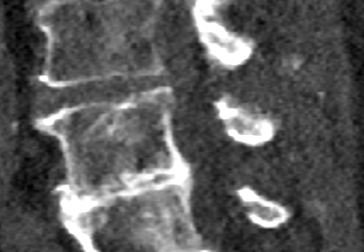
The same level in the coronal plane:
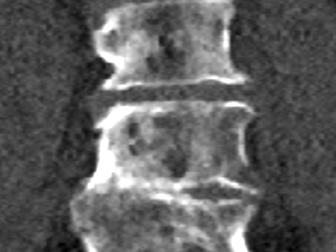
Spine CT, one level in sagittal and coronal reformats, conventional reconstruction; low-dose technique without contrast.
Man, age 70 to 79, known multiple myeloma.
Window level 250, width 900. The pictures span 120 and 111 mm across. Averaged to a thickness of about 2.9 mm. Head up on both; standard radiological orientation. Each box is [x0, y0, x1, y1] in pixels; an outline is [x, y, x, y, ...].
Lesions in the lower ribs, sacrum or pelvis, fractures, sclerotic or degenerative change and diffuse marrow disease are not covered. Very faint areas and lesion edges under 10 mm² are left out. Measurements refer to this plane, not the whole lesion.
Lumbar spine.
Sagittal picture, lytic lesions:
7 x 5 mm lytic lesion, at [72, 112, 88, 131].
9 x 7 mm lytic lesion, at [87, 165, 112, 185].
21 x 9 mm lytic lesion, at [134, 108, 162, 170].
Partly shown lytic lesion, at [95, 209, 131, 251].
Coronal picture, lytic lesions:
21 x 10 mm lytic lesion, outline [165, 116, 178, 118, 181, 123, 179, 138, 187, 144, 190, 151, 190, 158, 186, 161, 187, 169, 181, 176, 172, 176, 172, 172, 162, 161, 167, 152, 176, 147, 173, 136, 163, 128, 157, 127, 153, 121, 156, 117].
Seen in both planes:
The lesion at [134, 108, 162, 170] (sagittal) is the one at [153, 116, 190, 176] (coronal): 9 mm front to back, 12 mm side to side, 21 mm tall.